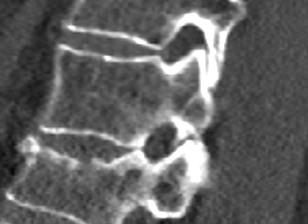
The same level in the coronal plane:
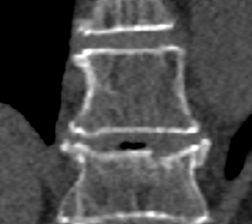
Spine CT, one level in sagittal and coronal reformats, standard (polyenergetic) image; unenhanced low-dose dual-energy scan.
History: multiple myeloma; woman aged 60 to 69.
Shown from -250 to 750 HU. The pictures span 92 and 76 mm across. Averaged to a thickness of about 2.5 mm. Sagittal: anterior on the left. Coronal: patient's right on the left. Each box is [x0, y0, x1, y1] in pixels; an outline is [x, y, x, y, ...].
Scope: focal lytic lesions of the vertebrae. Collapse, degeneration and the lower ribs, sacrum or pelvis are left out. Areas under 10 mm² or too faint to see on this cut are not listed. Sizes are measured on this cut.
Thoracic spine.
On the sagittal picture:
- Focal osteolytic lesion, 12 x 9 mm, at [62, 54, 93, 93]; about 10 HU inside.
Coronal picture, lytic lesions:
Focal osteolytic lesion, 7 x 2 mm, at [110, 62, 120, 86].
Focal osteolytic lesion, 12 x 4 mm, at [159, 53, 175, 92]; about 0 HU inside.
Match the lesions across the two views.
Sagittal [62, 54, 93, 93] matches coronal [159, 53, 175, 92]; AP 9 mm, transverse 5 mm, craniocaudal 12 mm.